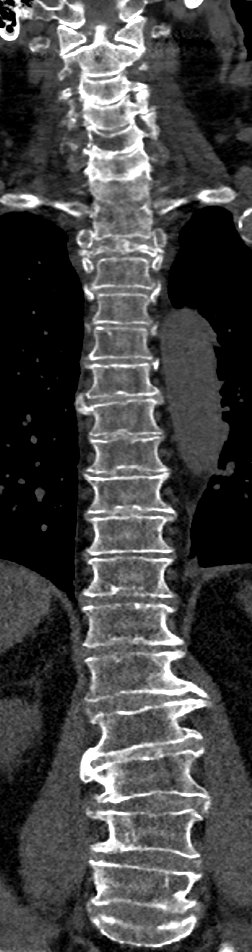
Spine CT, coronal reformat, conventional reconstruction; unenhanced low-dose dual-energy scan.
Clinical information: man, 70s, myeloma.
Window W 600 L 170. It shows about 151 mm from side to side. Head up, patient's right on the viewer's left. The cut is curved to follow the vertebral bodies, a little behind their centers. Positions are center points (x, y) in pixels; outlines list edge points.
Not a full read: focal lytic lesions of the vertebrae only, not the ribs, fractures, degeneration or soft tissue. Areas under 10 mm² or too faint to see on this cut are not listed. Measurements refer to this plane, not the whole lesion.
The image shows C1 to L5.
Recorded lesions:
Focal osteolytic lesion, 5 x 4 mm, at center (97, 59).
Focal osteolytic lesion, 20 x 10 mm, at center (108, 141).
Focal osteolytic lesion, 14 x 6 mm, at center (104, 342).
Focal osteolytic lesion, 12 x 4 mm, at center (138, 452).
Focal osteolytic lesion, 13 x 10 mm, at center (178, 883).